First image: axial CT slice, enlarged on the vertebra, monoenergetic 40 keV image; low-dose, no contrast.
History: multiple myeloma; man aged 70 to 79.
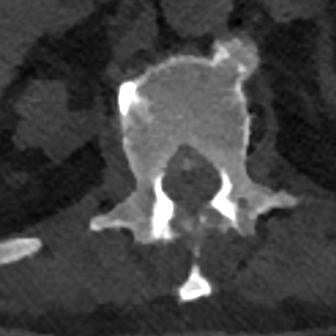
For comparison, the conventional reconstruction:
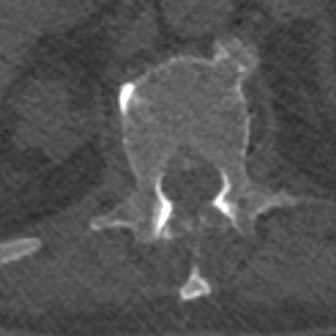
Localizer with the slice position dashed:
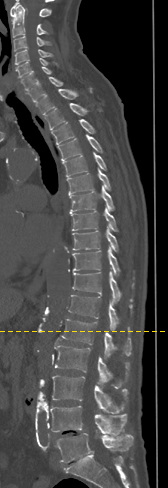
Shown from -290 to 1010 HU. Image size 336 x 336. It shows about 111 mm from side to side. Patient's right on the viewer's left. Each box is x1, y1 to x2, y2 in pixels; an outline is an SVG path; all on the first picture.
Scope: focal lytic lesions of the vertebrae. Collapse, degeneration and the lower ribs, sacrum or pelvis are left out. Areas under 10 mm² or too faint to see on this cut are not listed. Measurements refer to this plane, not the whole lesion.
Level: L1.
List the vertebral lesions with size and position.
No lytic lesion was outlined on this cut.